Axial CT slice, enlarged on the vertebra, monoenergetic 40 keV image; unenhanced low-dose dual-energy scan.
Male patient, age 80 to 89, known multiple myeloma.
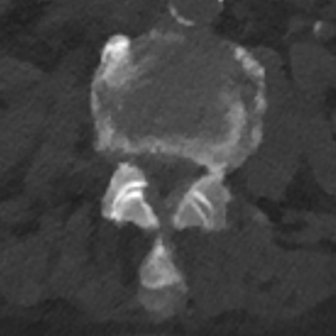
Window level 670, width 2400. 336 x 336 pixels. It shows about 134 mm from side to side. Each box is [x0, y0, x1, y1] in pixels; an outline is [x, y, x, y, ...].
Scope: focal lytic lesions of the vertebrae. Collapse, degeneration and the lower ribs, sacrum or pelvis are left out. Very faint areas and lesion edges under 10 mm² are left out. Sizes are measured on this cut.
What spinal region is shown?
The slice lies in the lumbar spine.
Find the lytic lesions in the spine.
No lytic lesion is recorded on this cut.